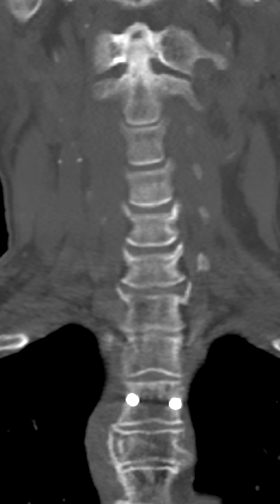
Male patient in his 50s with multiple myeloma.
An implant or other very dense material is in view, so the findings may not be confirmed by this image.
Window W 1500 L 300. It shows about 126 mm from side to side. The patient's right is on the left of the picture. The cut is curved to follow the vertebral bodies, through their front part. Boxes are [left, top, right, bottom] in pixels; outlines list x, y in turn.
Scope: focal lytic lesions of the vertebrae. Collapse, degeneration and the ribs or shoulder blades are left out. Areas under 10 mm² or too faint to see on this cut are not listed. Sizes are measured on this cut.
Coronal reconstruction of a spine CT, standard (polyenergetic) image; low-dose, no contrast.
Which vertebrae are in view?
The image shows C1 to T4.
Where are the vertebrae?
C1: [96, 22, 227, 74]
C2: [96, 44, 196, 124]
C3: [124, 123, 164, 165]
C4: [127, 160, 200, 206]
C5: [123, 202, 207, 247]
C6: [122, 244, 209, 287]
C7: [117, 284, 191, 333]
T1: [122, 336, 182, 376]
T2: [114, 380, 182, 426]
T3: [109, 427, 183, 466]
T4: [117, 467, 176, 503]
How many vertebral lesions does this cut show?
Three osteolytic lesions.
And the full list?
- Osteolytic lesion, 6 x 5 mm, at [135, 302, 147, 313].
- Osteolytic lesion, 5 x 4 mm, at [130, 363, 140, 371].
- Osteolytic lesion, 12 x 10 mm, outline [159, 434, 166, 434, 167, 436, 166, 440, 169, 443, 167, 456, 150, 454, 150, 450, 155, 449, 156, 445, 148, 441, 148, 437].